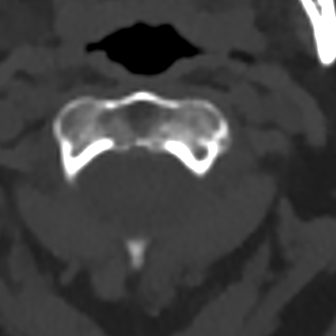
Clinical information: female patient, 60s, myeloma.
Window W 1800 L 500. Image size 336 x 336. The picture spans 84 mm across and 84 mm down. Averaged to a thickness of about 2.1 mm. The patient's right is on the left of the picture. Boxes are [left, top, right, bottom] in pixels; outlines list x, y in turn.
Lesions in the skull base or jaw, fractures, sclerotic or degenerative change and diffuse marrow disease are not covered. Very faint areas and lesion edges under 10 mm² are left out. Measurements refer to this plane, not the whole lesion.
Transverse CT image centered on the spine, monoenergetic 40 keV image; non-contrast, dual-layer spectral CT.
This is C2.
Vertebra: [53, 93, 226, 174].
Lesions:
10 x 8 mm focal lytic lesion, at [121, 100, 162, 133].
Total: one focal lytic lesion.